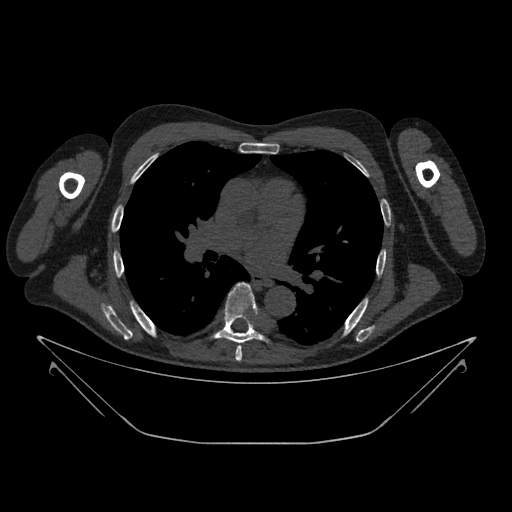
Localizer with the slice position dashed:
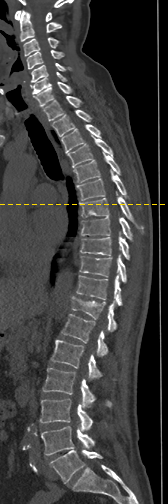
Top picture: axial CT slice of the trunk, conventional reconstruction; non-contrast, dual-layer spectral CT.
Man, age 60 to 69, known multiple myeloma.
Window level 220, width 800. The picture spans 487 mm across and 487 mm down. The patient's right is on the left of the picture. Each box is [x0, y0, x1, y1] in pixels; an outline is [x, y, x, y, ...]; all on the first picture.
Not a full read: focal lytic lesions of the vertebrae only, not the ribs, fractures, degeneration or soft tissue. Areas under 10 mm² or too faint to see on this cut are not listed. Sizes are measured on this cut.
The slice cuts parts of T6 and T7.
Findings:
Osteolytic lesion, 1.4 x 1.1 cm, at [243, 306, 254, 320].